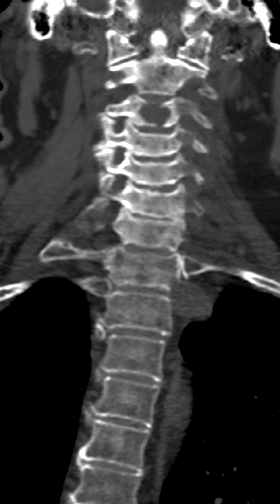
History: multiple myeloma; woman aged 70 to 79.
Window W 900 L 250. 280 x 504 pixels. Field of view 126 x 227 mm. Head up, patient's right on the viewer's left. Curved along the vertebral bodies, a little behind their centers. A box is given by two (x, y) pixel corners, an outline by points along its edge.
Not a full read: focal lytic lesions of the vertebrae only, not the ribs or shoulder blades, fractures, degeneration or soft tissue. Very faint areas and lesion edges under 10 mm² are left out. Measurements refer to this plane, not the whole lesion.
Spine CT, coronal reformat, conventional reconstruction; low-dose, no contrast.
The image shows C1 to T6.
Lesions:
Lytic lesion, 1.3 x 0.9 cm, outline (143, 104) (158, 104) (161, 107) (167, 108) (169, 114) (161, 125) (158, 126) (156, 123) (150, 122) (142, 116) (141, 108). Lytic lesion, 1.2 x 0.5 cm, at (87, 444)-(112, 455).
In all, two lytic lesions on this image. The largest measures 1.3 x 0.9 cm.